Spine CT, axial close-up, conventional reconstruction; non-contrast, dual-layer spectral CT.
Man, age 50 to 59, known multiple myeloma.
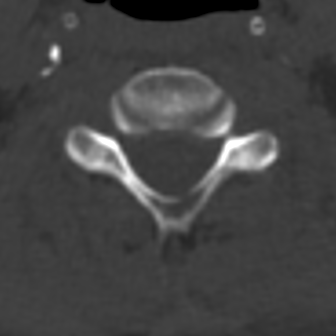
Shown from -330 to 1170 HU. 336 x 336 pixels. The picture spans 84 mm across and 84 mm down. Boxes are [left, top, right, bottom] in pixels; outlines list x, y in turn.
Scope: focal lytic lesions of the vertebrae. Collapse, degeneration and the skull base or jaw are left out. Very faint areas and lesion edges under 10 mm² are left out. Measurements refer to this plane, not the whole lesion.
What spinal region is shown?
Cervical spine.
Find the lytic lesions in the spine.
No lytic lesion is recorded on this cut.